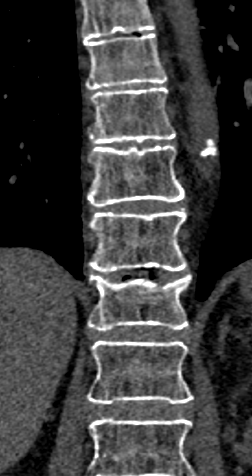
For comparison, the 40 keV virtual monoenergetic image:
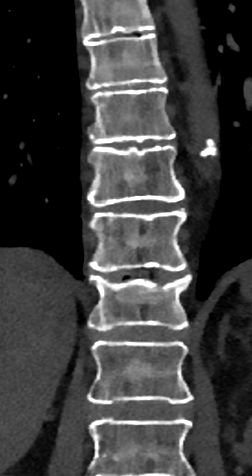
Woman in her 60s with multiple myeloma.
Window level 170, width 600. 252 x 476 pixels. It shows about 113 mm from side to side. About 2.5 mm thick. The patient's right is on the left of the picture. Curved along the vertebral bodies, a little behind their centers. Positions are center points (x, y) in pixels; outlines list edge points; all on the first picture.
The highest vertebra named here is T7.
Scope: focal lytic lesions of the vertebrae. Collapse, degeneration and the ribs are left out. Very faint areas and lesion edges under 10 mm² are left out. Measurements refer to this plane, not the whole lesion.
First image: spine CT, coronal reformat, conventional image; non-contrast, dual-layer spectral CT.
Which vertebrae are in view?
Vertebrae in view: T7 to L2.
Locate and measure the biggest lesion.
Focal osteolytic lesion, 19 by 8 mm, at center (152, 172); attenuation near 10 HU.
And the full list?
Focal osteolytic lesion, 19 by 8 mm, at center (152, 172); attenuation near 10 HU.
Focal osteolytic lesion, 6 by 5 mm, at center (110, 462).